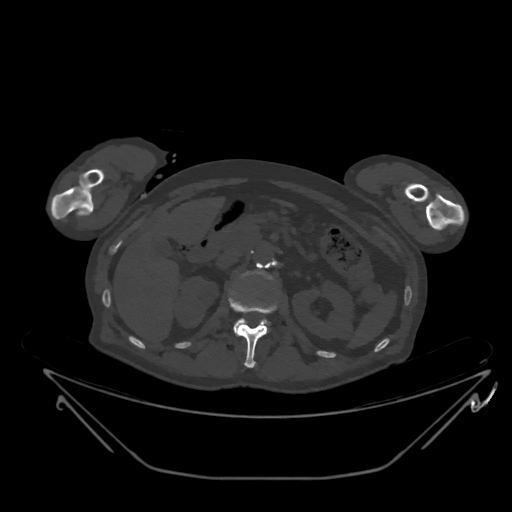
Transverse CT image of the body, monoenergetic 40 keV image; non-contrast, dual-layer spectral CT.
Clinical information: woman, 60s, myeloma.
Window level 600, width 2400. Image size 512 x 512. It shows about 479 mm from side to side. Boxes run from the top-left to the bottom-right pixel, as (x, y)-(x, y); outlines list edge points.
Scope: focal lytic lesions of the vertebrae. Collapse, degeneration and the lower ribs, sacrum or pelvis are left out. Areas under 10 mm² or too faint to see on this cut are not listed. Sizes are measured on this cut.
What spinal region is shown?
Lumbar spine.
The slice cuts parts of L1 and L2.
L1 lies at (231, 303)-(270, 367).
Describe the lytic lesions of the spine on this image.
No focal lytic lesion is marked on this image.